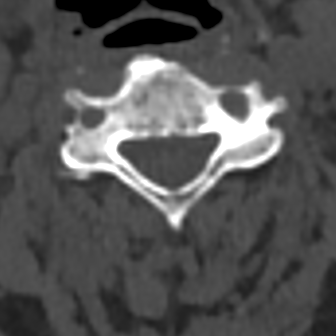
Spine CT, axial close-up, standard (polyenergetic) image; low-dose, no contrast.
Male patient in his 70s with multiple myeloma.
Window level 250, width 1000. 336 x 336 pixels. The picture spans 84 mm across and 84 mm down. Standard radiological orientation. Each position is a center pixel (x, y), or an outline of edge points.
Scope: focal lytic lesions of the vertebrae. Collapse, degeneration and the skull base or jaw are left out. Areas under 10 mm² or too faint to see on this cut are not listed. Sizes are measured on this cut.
Region: cervical spine.
Findings:
No focal lytic lesion is marked on this image.